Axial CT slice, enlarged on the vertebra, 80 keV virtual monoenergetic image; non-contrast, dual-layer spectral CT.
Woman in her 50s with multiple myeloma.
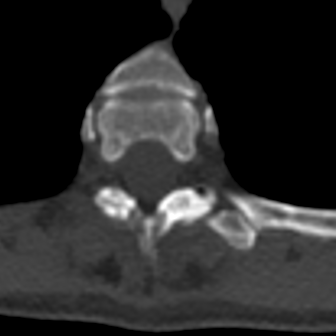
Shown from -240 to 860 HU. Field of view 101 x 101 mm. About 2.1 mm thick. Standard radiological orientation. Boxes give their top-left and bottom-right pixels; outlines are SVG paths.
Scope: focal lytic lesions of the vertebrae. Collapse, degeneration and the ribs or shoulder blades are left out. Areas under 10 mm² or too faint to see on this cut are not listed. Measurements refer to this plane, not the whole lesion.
The slice lies in the thoracic spine.
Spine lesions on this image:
No lytic lesion was outlined on this cut.